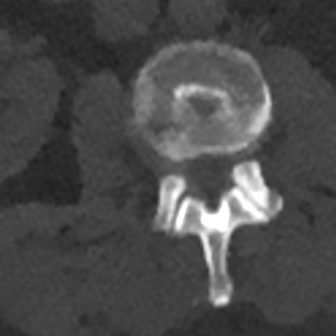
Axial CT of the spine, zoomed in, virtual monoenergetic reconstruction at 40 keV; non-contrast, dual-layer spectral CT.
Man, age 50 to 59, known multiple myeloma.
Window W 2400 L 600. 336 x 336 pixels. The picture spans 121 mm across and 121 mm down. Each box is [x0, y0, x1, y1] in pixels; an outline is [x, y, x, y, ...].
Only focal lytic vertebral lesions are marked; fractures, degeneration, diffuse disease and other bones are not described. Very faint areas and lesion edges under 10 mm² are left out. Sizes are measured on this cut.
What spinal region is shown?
The slice lies in the lumbar spine.
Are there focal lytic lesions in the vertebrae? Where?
No focal lytic lesion is marked on this image.